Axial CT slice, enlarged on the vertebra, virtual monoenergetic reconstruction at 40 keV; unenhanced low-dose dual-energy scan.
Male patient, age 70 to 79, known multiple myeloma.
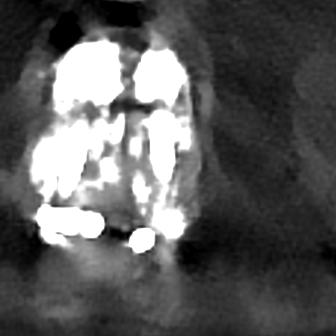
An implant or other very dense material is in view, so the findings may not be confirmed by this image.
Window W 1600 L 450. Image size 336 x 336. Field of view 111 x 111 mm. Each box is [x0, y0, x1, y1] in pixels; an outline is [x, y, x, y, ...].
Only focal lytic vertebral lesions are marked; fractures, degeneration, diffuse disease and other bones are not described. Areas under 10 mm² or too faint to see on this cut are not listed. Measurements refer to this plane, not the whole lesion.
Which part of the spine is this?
Thoracic spine.
Vertebra: [30, 28, 200, 230].
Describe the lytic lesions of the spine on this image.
No lytic lesion is recorded on this cut.